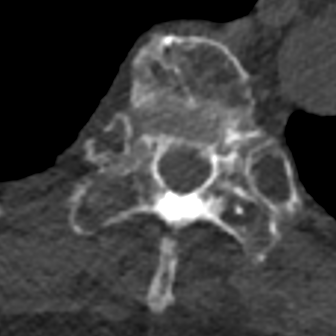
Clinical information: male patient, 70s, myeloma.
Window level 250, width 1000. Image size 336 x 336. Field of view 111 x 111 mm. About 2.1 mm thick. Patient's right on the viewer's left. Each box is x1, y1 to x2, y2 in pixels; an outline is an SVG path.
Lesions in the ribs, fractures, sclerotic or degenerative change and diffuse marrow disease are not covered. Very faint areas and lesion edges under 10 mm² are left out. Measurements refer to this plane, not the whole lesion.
Spine CT, axial close-up, conventional image; unenhanced low-dose dual-energy scan.
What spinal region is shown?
Thoracic spine.
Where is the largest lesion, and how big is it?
- 12 x 7 mm focal osteolytic lesion, in 3 parts (size of the first), x1=187 y1=48 x2=223 y2=68, x1=149 y1=61 x2=165 y2=82 and x1=216 y1=69 x2=232 y2=83.